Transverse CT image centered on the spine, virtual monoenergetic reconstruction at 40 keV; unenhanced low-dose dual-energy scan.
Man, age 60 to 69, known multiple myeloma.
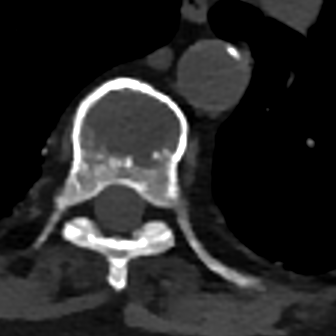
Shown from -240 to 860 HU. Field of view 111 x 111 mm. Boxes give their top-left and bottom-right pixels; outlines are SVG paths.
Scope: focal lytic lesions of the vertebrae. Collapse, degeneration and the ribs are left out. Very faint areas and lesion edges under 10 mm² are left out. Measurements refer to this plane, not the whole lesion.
Thoracic spine.
The vertebra's cross-section is at x1=65 y1=78 x2=185 y2=268.
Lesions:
- 32 mm focal osteolytic lesion, outline M111 90L146 93L165 103L179 120L176 147L172 151H152L150 159L155 165L151 169L139 168L130 154L117 157L103 145L95 147L94 132L88 126L83 131L89 109Z.